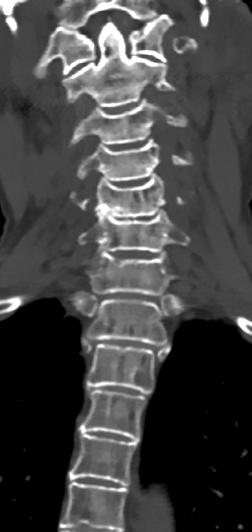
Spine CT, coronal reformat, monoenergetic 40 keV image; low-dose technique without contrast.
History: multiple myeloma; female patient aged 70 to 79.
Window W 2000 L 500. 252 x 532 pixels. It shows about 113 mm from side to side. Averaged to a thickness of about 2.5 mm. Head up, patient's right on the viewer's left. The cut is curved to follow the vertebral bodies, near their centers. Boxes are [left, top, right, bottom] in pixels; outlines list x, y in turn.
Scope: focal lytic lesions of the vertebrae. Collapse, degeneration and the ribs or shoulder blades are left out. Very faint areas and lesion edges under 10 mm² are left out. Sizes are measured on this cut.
Vertebrae in view: C1 to T5.
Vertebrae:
C1: [35, 15, 195, 76]; C2: [63, 23, 172, 106]; C3: [70, 100, 186, 144]; C4: [77, 139, 188, 181]; C5: [70, 174, 183, 217]; C6: [77, 210, 190, 251]; C7: [89, 248, 173, 295]; T1: [88, 299, 166, 344]; T2: [87, 345, 153, 392]; T3: [80, 391, 145, 438]; T4: [68, 435, 135, 484]; T5: [59, 482, 126, 529]
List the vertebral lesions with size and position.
9 by 4 mm focal lytic lesion, at [129, 111, 146, 122]. 6 by 4 mm focal lytic lesion, at [110, 233, 118, 246]. Focal lytic lesion, 6 by 4 mm, at [98, 259, 108, 269]. Focal lytic lesion, 8 by 6 mm, in 2 parts (size of the first), [134, 372, 150, 384] and [141, 355, 148, 370]. 8 by 2 mm focal lytic lesion, at [129, 407, 133, 423]. Focal lytic lesion, 9 by 5 mm, at [77, 455, 90, 472]. Focal lytic lesion, 9 by 4 mm, at [72, 506, 89, 518].
Total: seven focal lytic lesions.